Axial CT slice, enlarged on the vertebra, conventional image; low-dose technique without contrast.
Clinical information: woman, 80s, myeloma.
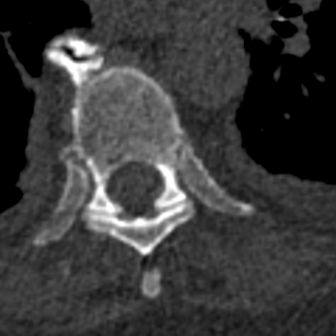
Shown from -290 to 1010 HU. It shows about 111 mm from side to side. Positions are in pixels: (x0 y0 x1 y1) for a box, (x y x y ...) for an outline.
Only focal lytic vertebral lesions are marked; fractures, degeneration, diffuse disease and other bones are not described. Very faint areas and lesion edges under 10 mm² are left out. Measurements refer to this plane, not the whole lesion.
Region: thoracic spine.
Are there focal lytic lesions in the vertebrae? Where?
| Finding | Size | Location |
|---|---|---|
| lytic lesion | 0.6 x 0.4 cm | (81 134 94 152) |